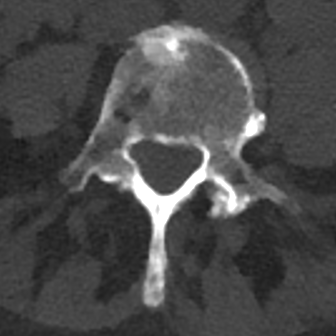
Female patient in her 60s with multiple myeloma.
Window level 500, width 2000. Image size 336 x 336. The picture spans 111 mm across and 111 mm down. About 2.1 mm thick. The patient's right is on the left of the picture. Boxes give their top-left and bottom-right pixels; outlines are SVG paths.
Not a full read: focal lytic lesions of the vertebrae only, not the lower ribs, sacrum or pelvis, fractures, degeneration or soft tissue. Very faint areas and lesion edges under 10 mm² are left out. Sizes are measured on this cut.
Transverse CT image centered on the spine, 40 keV virtual monoenergetic image; non-contrast, dual-layer spectral CT.
Lumbar spine.
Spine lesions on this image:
[{"label": "lytic lesion", "size": "0.6 x 0.3 cm", "location": "x1=114 y1=108 x2=130 y2=122"},
{"label": "lytic lesion", "size": "0.6 x 0.5 cm", "location": "x1=132 y1=91 x2=148 y2=105"}]